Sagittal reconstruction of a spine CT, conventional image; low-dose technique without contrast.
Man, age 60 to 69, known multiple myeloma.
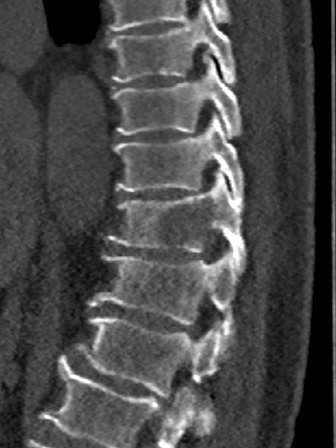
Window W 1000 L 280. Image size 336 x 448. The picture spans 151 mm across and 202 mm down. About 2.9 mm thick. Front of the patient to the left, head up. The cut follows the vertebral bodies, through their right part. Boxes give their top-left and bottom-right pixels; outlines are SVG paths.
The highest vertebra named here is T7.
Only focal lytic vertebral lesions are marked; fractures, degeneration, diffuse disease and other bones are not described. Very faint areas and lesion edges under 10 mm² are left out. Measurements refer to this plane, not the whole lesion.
Levels shown: T7 to L2.
Levels:
T7: x1=109 y1=0 x2=230 y2=30; T8: x1=110 y1=0 x2=237 y2=83; T9: x1=112 y1=56 x2=241 y2=137; T10: x1=114 y1=116 x2=243 y2=205; T11: x1=108 y1=172 x2=245 y2=271; T12: x1=88 y1=253 x2=237 y2=348; L1: x1=75 y1=317 x2=224 y2=434; L2: x1=40 y1=356 x2=199 y2=447
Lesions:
- 20 x 17 mm focal osteolytic lesion, at x1=159 y1=204 x2=196 y2=244.